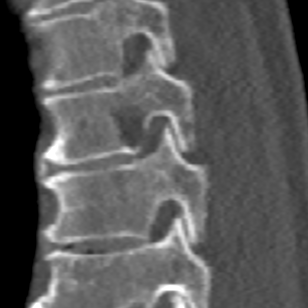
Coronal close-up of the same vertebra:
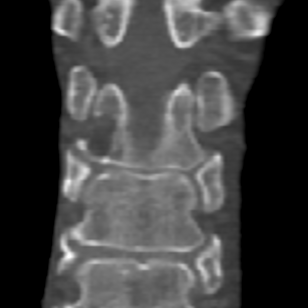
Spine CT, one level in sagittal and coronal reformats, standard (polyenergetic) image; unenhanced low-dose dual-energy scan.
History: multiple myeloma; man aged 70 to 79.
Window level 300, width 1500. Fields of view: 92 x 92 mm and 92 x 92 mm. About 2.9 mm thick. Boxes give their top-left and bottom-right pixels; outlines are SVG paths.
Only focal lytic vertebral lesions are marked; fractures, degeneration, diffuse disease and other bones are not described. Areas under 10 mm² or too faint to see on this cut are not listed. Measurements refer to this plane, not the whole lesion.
Thoracic spine.
Centered on T6. Also in view: T4, T5, T7 and T8.
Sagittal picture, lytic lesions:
- Osteolytic lesion, 13 x 11 mm, outline M132 104L141 105L147 111L141 123V141L137 145H127L120 138V125L110 114L113 110Z.
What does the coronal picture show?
- Osteolytic lesion, 14 x 10 mm, outline M104 114H110L115 121L111 150L115 151L121 145L122 154L117 159L108 155H98L87 146V135L93 128L94 120Z.
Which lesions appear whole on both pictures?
The lesion at x1=110 y1=104 x2=147 y2=145 (sagittal) is the one at x1=87 y1=114 x2=122 y2=159 (coronal): 11 mm front to back, 11 mm side to side, 14 mm tall.